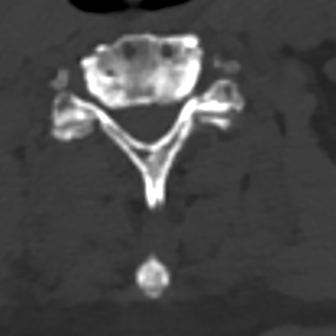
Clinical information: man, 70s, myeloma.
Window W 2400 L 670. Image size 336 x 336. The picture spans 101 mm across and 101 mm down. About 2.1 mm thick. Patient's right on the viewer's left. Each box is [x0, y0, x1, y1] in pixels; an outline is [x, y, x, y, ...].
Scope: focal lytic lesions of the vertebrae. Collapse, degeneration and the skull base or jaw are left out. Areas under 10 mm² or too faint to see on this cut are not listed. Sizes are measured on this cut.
Spine CT, axial close-up, monoenergetic 40 keV image; low-dose technique without contrast.
Region: cervical spine.
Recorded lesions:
Focal lytic lesion, 4 by 3 mm, at [123, 42, 135, 56].
In all, one focal lytic lesion on this image.